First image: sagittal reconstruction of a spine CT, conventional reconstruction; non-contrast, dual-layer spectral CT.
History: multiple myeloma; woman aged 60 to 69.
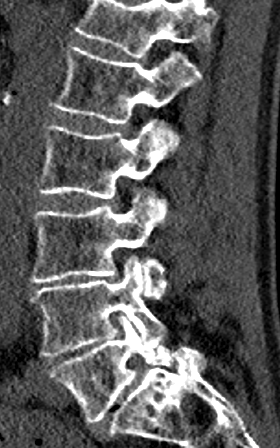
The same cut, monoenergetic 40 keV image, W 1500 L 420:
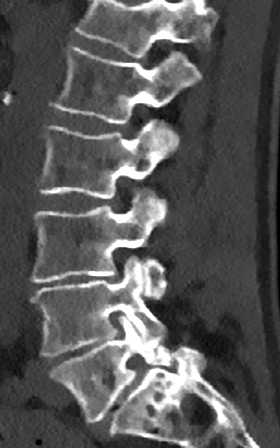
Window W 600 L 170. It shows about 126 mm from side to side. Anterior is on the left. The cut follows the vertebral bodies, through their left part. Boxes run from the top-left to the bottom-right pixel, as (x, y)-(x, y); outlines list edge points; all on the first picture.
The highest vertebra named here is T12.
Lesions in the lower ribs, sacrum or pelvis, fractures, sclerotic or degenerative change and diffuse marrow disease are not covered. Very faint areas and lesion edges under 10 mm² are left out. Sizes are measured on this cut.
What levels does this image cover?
The image shows T12 to L5.
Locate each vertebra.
T12: (75, 0)-(215, 56); L1: (54, 47)-(199, 123); L2: (39, 121)-(176, 204); L3: (32, 193)-(165, 298); L4: (32, 258)-(165, 356); L5: (51, 321)-(171, 421)
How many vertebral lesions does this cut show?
Two focal lytic lesions.
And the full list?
Focal lytic lesion, 18 x 6 mm, at (80, 68)-(94, 104).
Focal lytic lesion, 6 x 5 mm, at (104, 375)-(114, 388).